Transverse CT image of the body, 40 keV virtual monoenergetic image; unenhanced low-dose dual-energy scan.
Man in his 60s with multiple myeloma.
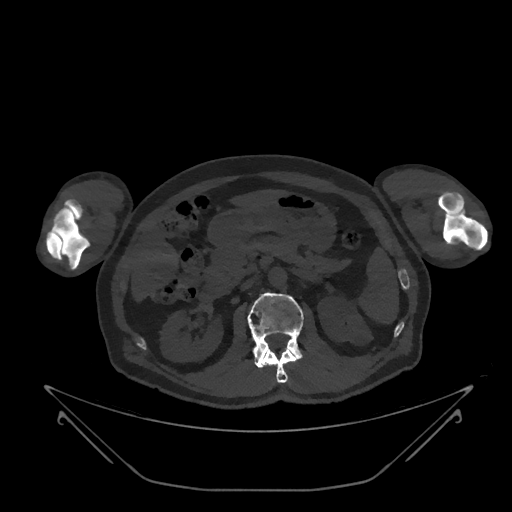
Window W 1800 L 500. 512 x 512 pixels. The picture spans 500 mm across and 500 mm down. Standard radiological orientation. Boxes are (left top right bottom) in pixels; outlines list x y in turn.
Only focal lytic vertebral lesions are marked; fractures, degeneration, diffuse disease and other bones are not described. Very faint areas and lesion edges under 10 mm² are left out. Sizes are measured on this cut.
The slice lies in the lumbar spine.
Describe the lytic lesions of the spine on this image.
13 mm osteolytic lesion, at (251 313 260 324).
Summary: one osteolytic lesion.